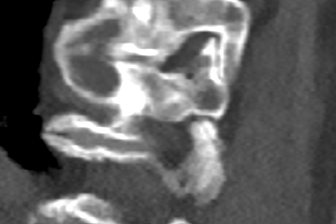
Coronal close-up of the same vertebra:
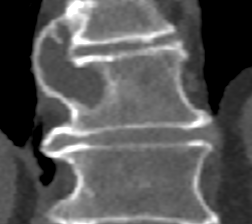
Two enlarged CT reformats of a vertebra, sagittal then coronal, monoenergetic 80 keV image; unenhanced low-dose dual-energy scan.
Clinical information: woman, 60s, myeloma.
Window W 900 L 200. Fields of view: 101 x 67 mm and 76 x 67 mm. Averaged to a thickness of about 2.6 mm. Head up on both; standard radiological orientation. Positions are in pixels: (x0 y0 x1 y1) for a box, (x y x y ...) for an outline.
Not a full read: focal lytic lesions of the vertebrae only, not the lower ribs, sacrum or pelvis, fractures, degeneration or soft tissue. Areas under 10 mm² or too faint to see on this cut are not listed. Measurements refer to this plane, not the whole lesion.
Region: thoracic and lumbar spine.
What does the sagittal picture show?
| Label | Size on this cut | Position |
|---|---|---|
| focal lytic lesion | 24 mm | (69 19 117 96) |
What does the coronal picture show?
| Finding | Size | Location |
|---|---|---|
| focal lytic lesion | 27 mm | outline (58 24 68 31 68 49 64 60 77 68 90 64 95 66 105 82 103 97 93 108 46 84 45 72 40 64 43 52 41 46 46 38 52 38 57 43 63 41) |
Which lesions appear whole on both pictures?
Sagittal (69 19 117 96) matches coronal (40 24 105 108); AP 14 mm, transverse 20 mm, craniocaudal 25 mm.